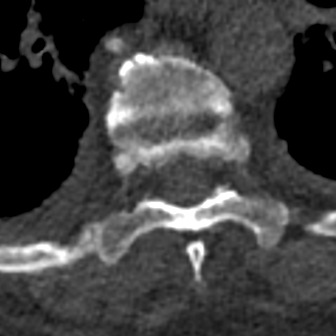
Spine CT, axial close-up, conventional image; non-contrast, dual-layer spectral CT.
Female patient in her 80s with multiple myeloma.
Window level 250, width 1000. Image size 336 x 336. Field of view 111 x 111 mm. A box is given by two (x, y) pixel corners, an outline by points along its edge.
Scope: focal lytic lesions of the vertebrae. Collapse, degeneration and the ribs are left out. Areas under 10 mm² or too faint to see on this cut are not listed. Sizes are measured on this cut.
The slice lies in the thoracic spine.
The slice cuts parts of T8, T9 and T10.
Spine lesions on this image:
No lytic lesion is recorded on this cut.